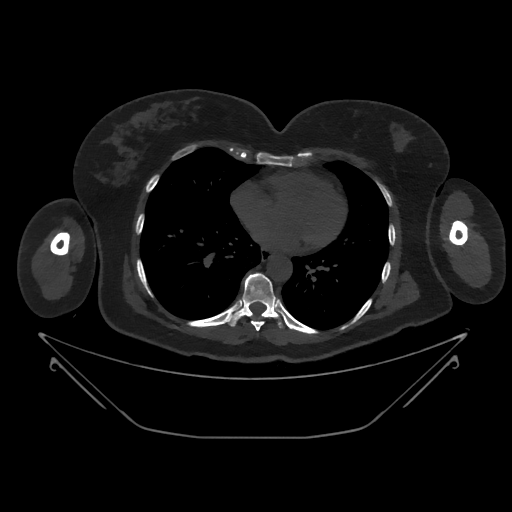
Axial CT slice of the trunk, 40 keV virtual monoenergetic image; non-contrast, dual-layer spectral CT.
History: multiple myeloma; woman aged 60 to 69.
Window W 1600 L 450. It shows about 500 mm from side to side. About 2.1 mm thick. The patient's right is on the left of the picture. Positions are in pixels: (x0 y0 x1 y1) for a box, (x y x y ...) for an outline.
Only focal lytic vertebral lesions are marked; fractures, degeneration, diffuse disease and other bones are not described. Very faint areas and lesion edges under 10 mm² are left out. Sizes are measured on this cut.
Region: thoracic spine.
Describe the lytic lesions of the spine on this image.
No focal lytic lesion is marked on this image.